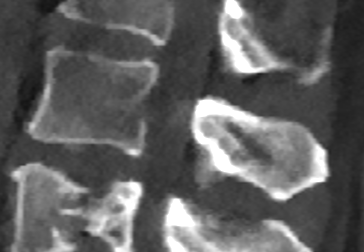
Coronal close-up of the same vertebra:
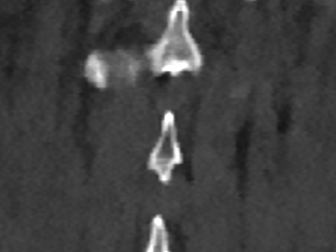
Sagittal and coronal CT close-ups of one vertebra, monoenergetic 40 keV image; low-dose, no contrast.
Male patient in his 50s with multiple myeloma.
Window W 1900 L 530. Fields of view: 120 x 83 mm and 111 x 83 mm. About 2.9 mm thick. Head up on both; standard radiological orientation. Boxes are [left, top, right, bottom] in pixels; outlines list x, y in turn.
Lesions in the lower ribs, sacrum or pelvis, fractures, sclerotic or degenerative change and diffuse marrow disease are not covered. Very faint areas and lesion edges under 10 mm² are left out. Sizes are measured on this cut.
Region: lumbar spine.
The pictures are centered on L2. Also in view: L1 and L3.
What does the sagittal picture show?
Osteolytic lesion, 10 x 4 mm, at [239, 133, 259, 157].
Osteolytic lesion, partly visible, outline [54, 215, 69, 215, 85, 219, 87, 221, 85, 230, 92, 236, 105, 241, 110, 250, 78, 251, 76, 245, 61, 234, 56, 226, 58, 221].
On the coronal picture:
Osteolytic lesion, 6 x 3 mm, at [162, 137, 170, 152].
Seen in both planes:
The lesion at [239, 133, 259, 157] (sagittal) is the one at [162, 137, 170, 152] (coronal): 7 mm front to back, 3 mm side to side, 8 mm tall.